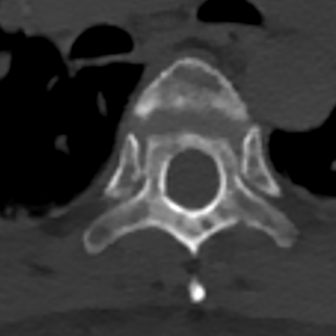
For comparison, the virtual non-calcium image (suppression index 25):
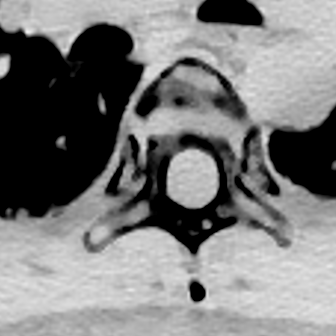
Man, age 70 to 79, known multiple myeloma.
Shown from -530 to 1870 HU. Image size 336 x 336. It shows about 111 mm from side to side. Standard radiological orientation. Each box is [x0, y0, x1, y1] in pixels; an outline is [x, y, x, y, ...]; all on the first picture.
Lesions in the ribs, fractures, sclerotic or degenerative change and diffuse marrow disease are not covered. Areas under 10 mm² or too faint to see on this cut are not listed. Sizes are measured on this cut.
First image: spine CT, axial close-up, virtual monoenergetic reconstruction at 40 keV; unenhanced low-dose dual-energy scan.
The slice lies in the thoracic spine.
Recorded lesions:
- Focal osteolytic lesion, 16 mm, outline [179, 67, 215, 76, 219, 88, 214, 91, 174, 77, 173, 71].